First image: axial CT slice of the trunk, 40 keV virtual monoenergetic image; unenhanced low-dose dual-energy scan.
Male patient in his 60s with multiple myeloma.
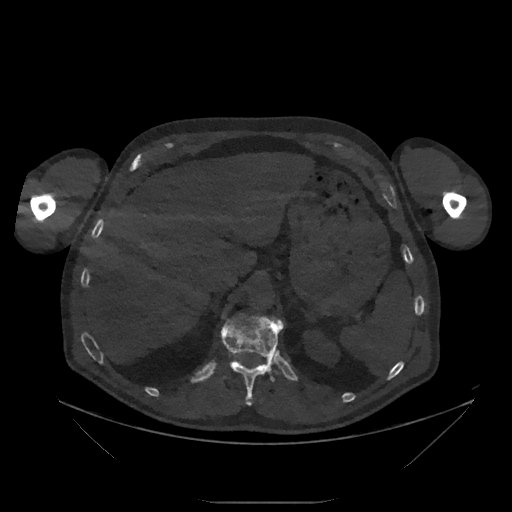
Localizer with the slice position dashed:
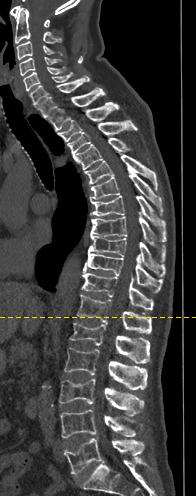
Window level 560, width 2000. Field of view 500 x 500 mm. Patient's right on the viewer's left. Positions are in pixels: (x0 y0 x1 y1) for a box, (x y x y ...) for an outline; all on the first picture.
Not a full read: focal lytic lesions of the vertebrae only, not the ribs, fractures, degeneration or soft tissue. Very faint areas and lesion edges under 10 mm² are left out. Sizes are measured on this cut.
This is T12.
The vertebra's cross-section is at (221 317 282 404).
Lesions:
17 x 10 mm focal lytic lesion, at (225 337 238 348).
5 x 4 mm focal lytic lesion, at (240 345 244 348).
5 x 4 mm focal lytic lesion, at (251 345 254 348).
7 x 5 mm focal lytic lesion, at (265 344 270 350).